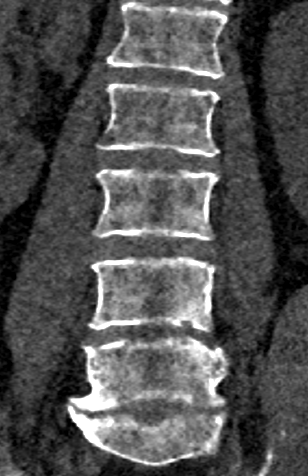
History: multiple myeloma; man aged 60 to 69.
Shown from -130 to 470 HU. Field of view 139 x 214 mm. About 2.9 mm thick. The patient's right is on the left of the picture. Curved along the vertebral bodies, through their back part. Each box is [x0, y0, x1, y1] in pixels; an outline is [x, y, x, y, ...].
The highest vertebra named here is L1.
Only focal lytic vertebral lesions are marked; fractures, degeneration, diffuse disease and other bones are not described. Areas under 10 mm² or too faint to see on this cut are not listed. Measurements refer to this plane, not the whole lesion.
Coronal reconstruction of a spine CT, conventional reconstruction; non-contrast, dual-layer spectral CT.
Levels shown: L1 to L5.
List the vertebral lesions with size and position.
| Label | Size on this cut | Position |
|---|---|---|
| osteolytic lesion | 0.6 x 0.4 cm | [118, 48, 127, 59] |
| osteolytic lesion | 0.8 x 0.5 cm | [131, 25, 145, 38] |
| osteolytic lesion | 0.8 x 0.5 cm | [142, 49, 156, 62] |
| osteolytic lesion | 1.3 x 0.7 cm | [198, 19, 216, 42] |
| osteolytic lesion | 0.6 x 0.4 cm | [203, 52, 213, 62] |
| osteolytic lesion | 0.9 x 0.6 cm | [98, 130, 115, 144] |
| osteolytic lesion | 1.3 x 1.0 cm | outline [123, 96, 136, 105, 133, 107, 133, 109, 136, 110, 136, 113, 133, 113, 130, 116, 133, 119, 136, 119, 131, 119, 124, 123, 114, 123, 118, 116, 116, 112, 118, 101, 121, 100] |
| osteolytic lesion | 0.5 x 0.3 cm | [112, 222, 122, 229] |
| osteolytic lesion | 2.2 x 1.2 cm | outline [164, 179, 168, 180, 167, 188, 171, 191, 167, 199, 173, 214, 171, 223, 168, 226, 163, 222, 155, 225, 148, 219, 149, 214, 153, 211, 153, 207, 149, 203, 149, 198, 155, 196, 153, 194, 154, 181] |
| osteolytic lesion | 2.0 x 1.3 cm | outline [146, 275, 164, 276, 163, 285, 166, 289, 164, 293, 160, 293, 159, 295, 165, 298, 169, 310, 163, 315, 149, 317, 144, 311, 140, 310, 144, 303, 144, 299, 151, 295, 150, 287, 142, 281] |
| osteolytic lesion | 1.8 x 1.3 cm | outline [157, 350, 167, 350, 174, 357, 174, 360, 166, 365, 159, 366, 156, 377, 162, 380, 161, 381, 145, 381, 142, 377, 148, 362, 148, 360, 145, 359, 147, 357, 145, 354] |